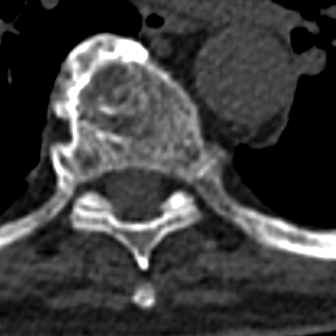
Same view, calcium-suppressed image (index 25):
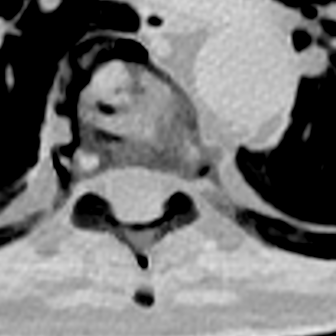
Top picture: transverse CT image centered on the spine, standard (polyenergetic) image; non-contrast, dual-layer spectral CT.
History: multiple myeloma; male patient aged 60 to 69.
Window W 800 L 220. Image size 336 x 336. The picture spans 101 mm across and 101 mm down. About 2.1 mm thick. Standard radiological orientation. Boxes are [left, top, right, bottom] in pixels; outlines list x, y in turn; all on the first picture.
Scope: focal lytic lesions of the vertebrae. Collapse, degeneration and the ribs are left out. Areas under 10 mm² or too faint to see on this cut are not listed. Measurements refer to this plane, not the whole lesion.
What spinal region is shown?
Region: thoracic spine.
The slice cuts parts of T7, T8 and T9.
Vertebra: [54, 36, 205, 268].
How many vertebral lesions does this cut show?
Two focal lytic lesions.
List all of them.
- Focal lytic lesion, 0.7 x 0.5 cm, at [76, 151, 98, 168].
- Focal lytic lesion, 2.1 x 1.5 cm, seen as 2 separate areas, of which the first was measured, outline [115, 63, 124, 66, 127, 73, 112, 90, 116, 94, 126, 92, 127, 99, 113, 103, 100, 97, 98, 111, 107, 117, 123, 114, 133, 118, 130, 131, 116, 132, 83, 118, 83, 92, 92, 86, 94, 75] and [184, 150, 198, 162].